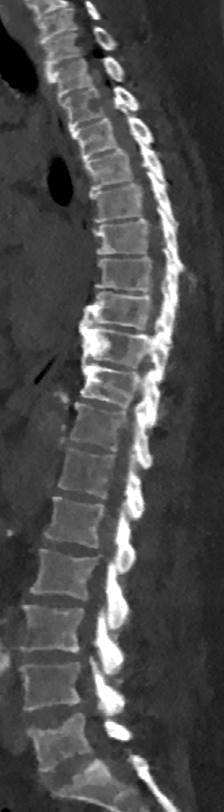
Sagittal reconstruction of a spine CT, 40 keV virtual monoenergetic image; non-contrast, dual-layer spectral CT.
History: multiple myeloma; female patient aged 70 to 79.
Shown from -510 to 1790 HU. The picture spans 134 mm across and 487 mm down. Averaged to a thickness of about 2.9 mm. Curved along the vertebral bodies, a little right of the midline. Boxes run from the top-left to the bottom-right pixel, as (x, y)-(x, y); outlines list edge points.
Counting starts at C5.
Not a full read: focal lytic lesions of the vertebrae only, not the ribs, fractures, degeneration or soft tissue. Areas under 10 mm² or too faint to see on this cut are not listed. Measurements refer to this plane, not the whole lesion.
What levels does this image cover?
Levels shown: C5 to L5.
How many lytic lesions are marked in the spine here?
Eleven lytic lesions.
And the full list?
Lytic lesion, 6 mm, at (40, 5)-(48, 10).
Lytic lesion, 5 mm, at (49, 24)-(55, 30).
Lytic lesion, 9 mm, at (88, 99)-(99, 112).
Lytic lesion, 7 mm, at (91, 180)-(100, 185).
Lytic lesion, 4 mm, at (114, 165)-(119, 171).
Lytic lesion, 7 mm, at (130, 277)-(139, 285).
Lytic lesion, 10 mm, at (103, 310)-(117, 320).
Lytic lesion, 11 mm, at (126, 301)-(137, 317).
Lytic lesion, 16 mm, at (107, 333)-(128, 354).
Lytic lesion, 6 mm, at (100, 388)-(108, 394).
Lytic lesion, 10 mm, at (25, 632)-(35, 647).